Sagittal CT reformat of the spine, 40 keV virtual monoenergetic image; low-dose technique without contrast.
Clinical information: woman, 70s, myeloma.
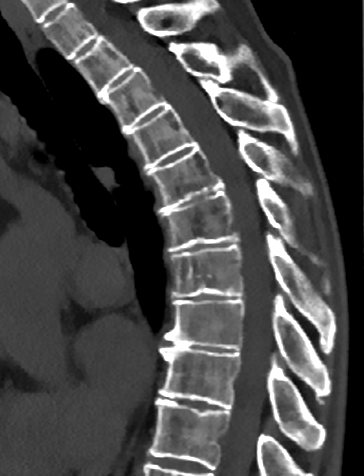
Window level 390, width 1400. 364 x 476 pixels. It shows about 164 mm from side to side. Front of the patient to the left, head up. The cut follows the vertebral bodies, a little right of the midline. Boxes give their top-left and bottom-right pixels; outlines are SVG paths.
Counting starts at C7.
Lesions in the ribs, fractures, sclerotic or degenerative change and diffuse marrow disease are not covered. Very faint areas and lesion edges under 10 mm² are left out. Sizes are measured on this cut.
Vertebrae in view: C7 to T11.
Spine lesions on this image:
7 by 5 mm lytic lesion, seen as 2 separate areas, of which the first was measured, x1=84 y1=56 x2=99 y2=68 and x1=94 y1=75 x2=106 y2=86. 7 by 4 mm lytic lesion, at x1=105 y1=48 x2=116 y2=58. 12 by 5 mm lytic lesion, at x1=122 y1=88 x2=137 y2=112. 18 by 6 mm lytic lesion, outline M183 55H193L200 58L209 66L217 69L218 72L197 71L190 66Z. Lytic lesion, 14 by 5 mm, at x1=140 y1=131 x2=157 y2=159. 12 by 5 mm lytic lesion, at x1=175 y1=184 x2=200 y2=196. 10 by 4 mm lytic lesion, at x1=195 y1=154 x2=206 y2=174. Lytic lesion, 13 by 7 mm, at x1=191 y1=208 x2=206 y2=236. 13 by 5 mm lytic lesion, at x1=211 y1=206 x2=225 y2=232. Lytic lesion, 15 by 9 mm, seen as 2 separate areas, of which the first was measured, outline M193 259L197 260L199 266L201 264L206 266V276L208 278L215 277L216 281L208 285L207 282L202 279V275L199 274V280L195 284V278L193 276Z and x1=179 y1=261 x2=186 y2=281. 14 by 7 mm lytic lesion, at x1=169 y1=415 x2=183 y2=445.
Total: eleven lytic lesions. The largest measures 18 by 6 mm.